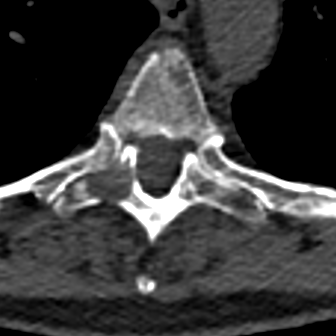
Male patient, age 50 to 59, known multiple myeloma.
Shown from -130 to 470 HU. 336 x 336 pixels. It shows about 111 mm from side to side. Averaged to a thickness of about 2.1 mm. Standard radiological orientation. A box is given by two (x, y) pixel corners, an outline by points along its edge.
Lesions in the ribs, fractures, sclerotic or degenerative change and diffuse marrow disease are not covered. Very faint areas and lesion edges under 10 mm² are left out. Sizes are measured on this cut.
Axial CT of the spine, zoomed in, conventional image; unenhanced low-dose dual-energy scan.
Region: thoracic spine.
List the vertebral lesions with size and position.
Focal osteolytic lesion, 10 x 6 mm, at (170, 70)-(191, 95).
Focal osteolytic lesion, 14 x 11 mm, at (88, 167)-(129, 199); about 40 HU inside.